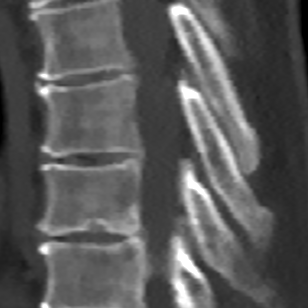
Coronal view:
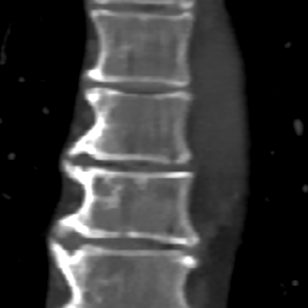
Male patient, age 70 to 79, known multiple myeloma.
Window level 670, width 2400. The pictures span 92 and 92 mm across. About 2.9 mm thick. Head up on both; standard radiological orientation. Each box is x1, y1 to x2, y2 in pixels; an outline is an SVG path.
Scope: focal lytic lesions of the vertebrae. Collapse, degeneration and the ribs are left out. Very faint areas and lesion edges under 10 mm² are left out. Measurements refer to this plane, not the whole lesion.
Two enlarged CT reformats of a vertebra, sagittal then coronal, virtual monoenergetic reconstruction at 40 keV; unenhanced low-dose dual-energy scan.
Region: thoracic spine.
Centered on T7. Also in view: T5, T6, T8 and T9.
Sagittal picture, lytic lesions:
No lytic lesion is recorded on this cut.
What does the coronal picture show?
No lytic lesion was outlined on this cut.